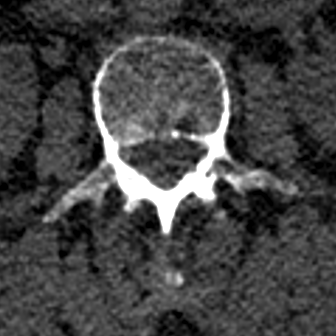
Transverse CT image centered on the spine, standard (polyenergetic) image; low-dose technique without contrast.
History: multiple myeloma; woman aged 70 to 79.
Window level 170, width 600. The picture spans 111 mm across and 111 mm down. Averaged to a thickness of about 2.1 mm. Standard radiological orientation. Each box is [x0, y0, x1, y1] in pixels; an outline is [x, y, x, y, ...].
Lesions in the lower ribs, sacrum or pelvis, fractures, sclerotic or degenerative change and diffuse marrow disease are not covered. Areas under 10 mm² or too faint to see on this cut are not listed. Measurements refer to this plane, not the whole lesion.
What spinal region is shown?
Region: lumbar spine.
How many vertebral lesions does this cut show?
One osteolytic lesion.
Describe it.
- 8 by 5 mm osteolytic lesion, at [175, 116, 199, 131].